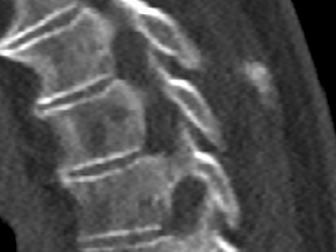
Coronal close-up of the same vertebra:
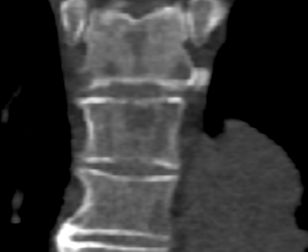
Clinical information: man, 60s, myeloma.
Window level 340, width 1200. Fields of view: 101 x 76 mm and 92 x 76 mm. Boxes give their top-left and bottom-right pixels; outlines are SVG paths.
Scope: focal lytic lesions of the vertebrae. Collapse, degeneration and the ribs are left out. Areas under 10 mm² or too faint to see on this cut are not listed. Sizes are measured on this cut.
Sagittal and coronal CT close-ups of one vertebra, conventional reconstruction; unenhanced low-dose dual-energy scan.
Thoracic spine.
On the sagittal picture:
[{"label": "lytic lesion", "size": "5 by 4 mm", "location": "x1=30 y1=7 x2=46 y2=20"},
{"label": "lytic lesion", "size": "10 by 6 mm", "location": "outline M49 38L59 39L66 47V53L72 57V62L63 67L51 60L44 47Z"},
{"label": "lytic lesion", "size": "12 by 8 mm", "location": "outline M81 122L102 124L105 129V153L94 154L87 150L77 130V125Z"},
{"label": "lytic lesion", "size": "9 by 5 mm", "location": "outline M99 102H111L120 106L124 110V118L120 121H111L100 108Z"},
{"label": "lytic lesion", "size": "12 by 8 mm", "location": "outline M91 194H97L99 201L109 199L111 222L103 231L89 232L84 228L85 224L93 221L89 208L92 203Z"}]
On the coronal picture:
[{"label": "lytic lesion", "size": "5 by 4 mm", "location": "x1=103 y1=62 x2=118 y2=74"},
{"label": "lytic lesion", "size": "9 by 6 mm", "location": "outline M142 30L147 32L144 53L140 60H136L129 47L130 38L126 35Z"},
{"label": "lytic lesion", "size": "5 by 5 mm", "location": "x1=173 y1=62 x2=190 y2=78"},
{"label": "lytic lesion", "size": "17 by 14 mm", "location": "outline M168 103L176 106L177 118L167 123L164 132L166 146L162 151L156 152L158 147L155 143V127L164 120V116H156L146 128H130L126 124L124 111L126 106L131 105L139 109L151 108L157 113Z"},
{"label": "lytic lesion", "size": "9 by 6 mm", "location": "outline M156 202L162 205L159 211L160 219L167 225V229L153 232L148 222L153 217Z"}]
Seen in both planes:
Sagittal x1=77 y1=122 x2=106 y2=154 matches coronal x1=124 y1=103 x2=177 y2=152; AP 9 mm, transverse 16 mm, craniocaudal 15 mm.
The lesion at x1=84 y1=194 x2=111 y2=232 (sagittal) is the one at x1=148 y1=202 x2=167 y2=232 (coronal): 8 mm front to back, 6 mm side to side, 12 mm tall.